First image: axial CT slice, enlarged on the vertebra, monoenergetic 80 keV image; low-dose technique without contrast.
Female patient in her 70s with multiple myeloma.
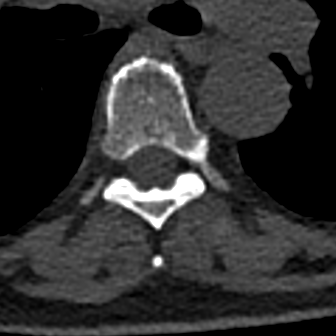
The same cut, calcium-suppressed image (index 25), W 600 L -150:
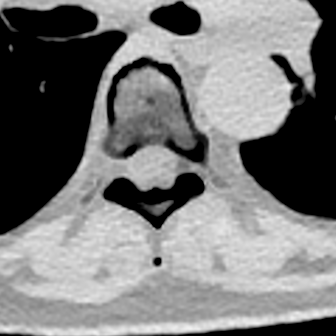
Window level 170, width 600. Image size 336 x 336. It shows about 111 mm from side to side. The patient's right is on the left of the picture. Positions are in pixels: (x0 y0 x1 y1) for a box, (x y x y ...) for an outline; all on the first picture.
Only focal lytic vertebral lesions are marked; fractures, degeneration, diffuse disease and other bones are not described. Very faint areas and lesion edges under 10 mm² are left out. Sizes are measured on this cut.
The slice lies in the thoracic spine.
The vertebra's cross-section is at (102 58 205 226).
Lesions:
Osteolytic lesion, 23 by 14 mm, outline (147 68 164 75 177 88 179 101 176 97 170 96 167 88 159 89 156 109 155 98 150 96 141 85 134 83 129 95 124 98 124 116 120 119 113 109 116 101 116 85 122 79 133 78 136 73).
Summary: one osteolytic lesion.